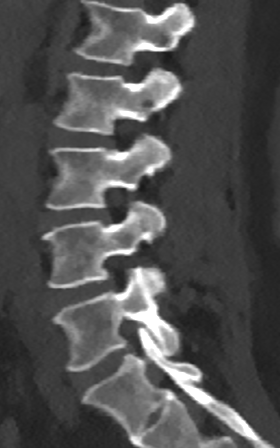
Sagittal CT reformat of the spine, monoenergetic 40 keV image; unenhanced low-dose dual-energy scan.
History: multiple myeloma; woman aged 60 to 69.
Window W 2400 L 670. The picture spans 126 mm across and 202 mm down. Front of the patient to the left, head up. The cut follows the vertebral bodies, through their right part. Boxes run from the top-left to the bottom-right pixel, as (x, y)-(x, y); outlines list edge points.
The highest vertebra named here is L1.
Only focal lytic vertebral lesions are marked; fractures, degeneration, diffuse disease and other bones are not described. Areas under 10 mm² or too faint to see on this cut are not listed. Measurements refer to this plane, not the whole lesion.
The image shows L1 to L5.
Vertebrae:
L1: (77, 2)-(193, 65); L2: (55, 69)-(180, 134); L3: (46, 133)-(169, 208); L4: (44, 202)-(165, 288); L5: (54, 268)-(178, 371)
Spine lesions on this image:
No lytic lesion was outlined on this cut.